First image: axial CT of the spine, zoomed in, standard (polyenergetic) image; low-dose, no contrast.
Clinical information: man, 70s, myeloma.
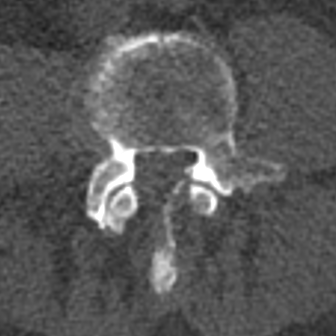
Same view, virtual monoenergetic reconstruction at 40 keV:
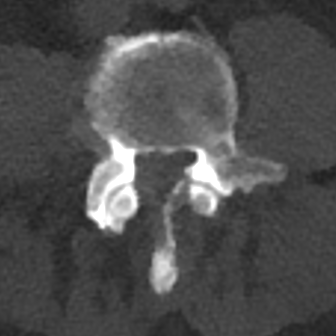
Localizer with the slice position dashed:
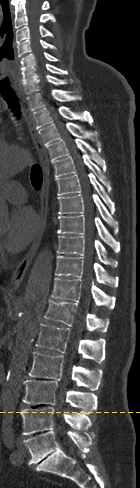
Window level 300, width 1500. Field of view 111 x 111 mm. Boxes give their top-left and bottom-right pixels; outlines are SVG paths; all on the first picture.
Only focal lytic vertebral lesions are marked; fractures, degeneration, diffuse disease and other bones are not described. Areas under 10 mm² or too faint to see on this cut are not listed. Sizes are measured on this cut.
The slice cuts parts of L3 and L4.
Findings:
No focal lytic lesion is marked on this image.